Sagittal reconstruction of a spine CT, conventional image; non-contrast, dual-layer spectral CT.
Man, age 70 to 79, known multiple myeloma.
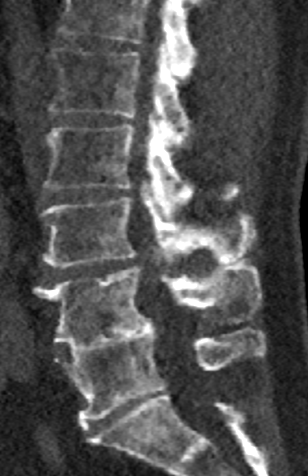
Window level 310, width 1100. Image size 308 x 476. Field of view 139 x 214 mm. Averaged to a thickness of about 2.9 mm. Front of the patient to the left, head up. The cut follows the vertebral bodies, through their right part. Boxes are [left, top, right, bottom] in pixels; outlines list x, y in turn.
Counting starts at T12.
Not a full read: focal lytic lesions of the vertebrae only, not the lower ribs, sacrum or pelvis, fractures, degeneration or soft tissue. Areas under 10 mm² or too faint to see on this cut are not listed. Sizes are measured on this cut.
Levels shown: T12 to L5.
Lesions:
Focal lytic lesion, 10 by 9 mm, outline [65, 52, 74, 53, 81, 61, 72, 69, 72, 73, 67, 73, 60, 62, 60, 59, 64, 57]. 7 by 3 mm focal lytic lesion, at [69, 285, 76, 299]. 10 by 8 mm focal lytic lesion, at [96, 312, 115, 332]. 9 by 8 mm focal lytic lesion, at [91, 355, 109, 373]. Focal lytic lesion, 6 by 3 mm, at [129, 342, 137, 353].
In all, five focal lytic lesions on this image.